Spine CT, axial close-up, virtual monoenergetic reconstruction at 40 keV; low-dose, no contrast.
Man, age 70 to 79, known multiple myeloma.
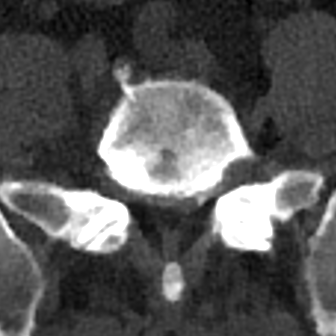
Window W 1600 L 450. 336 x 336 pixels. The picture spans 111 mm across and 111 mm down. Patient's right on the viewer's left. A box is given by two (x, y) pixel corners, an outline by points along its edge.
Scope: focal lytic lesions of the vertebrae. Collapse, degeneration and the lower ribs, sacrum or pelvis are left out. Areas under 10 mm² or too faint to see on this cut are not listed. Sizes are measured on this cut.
The slice lies in the lumbar spine.
Recorded lesions:
No lytic lesion was outlined on this cut.